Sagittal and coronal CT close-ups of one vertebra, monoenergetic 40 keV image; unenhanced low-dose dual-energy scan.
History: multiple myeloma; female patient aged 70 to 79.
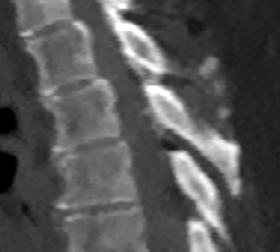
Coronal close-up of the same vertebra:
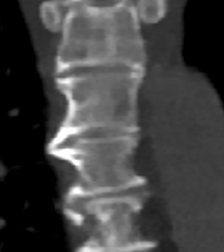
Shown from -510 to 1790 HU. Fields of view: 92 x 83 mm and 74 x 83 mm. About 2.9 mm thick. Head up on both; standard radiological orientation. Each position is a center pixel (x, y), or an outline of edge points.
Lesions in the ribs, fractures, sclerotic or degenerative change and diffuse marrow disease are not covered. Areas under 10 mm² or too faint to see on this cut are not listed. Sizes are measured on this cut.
The pictures show the thoracic spine.
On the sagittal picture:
- Focal osteolytic lesion, 11 mm, at center (72, 120).
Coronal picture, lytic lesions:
Focal osteolytic lesion, 11 mm, at center (89, 28).
Focal osteolytic lesion, 10 mm, at center (120, 102).
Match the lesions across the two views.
The lesion at center (72, 120) (sagittal) is the one at center (120, 102) (coronal): 7 mm front to back, 6 mm side to side, 9 mm tall.